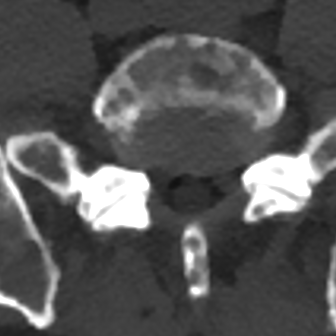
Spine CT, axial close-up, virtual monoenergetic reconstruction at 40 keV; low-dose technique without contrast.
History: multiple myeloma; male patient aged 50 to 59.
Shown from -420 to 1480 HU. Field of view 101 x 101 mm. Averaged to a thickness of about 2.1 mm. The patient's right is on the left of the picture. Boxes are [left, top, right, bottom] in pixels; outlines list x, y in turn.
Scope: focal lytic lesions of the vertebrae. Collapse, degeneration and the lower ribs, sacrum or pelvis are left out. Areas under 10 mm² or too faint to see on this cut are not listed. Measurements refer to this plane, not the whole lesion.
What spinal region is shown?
Region: lumbar spine.
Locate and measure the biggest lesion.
13 x 7 mm focal lytic lesion, in 2 parts (size of the first), [191, 63, 234, 90] and [235, 56, 244, 71].
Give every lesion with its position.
- 10 x 8 mm focal lytic lesion, in 2 parts (size of the first), [130, 59, 160, 90] and outline [180, 37, 186, 38, 187, 45, 196, 52, 195, 55, 179, 55, 173, 52, 169, 58, 163, 58, 154, 52, 156, 48, 169, 50].
- 13 x 7 mm focal lytic lesion, in 2 parts (size of the first), [191, 63, 234, 90] and [235, 56, 244, 71].